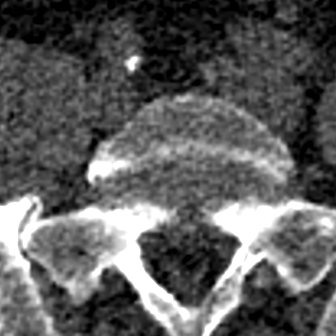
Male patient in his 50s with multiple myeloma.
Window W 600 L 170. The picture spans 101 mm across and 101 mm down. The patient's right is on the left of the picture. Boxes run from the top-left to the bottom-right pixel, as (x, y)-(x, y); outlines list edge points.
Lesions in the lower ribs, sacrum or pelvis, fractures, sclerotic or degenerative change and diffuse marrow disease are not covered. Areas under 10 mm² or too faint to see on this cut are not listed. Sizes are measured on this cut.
Axial CT slice, enlarged on the vertebra, conventional image; unenhanced low-dose dual-energy scan.
Region: lumbar spine.
This is L5.
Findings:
No lytic lesion was outlined on this cut.